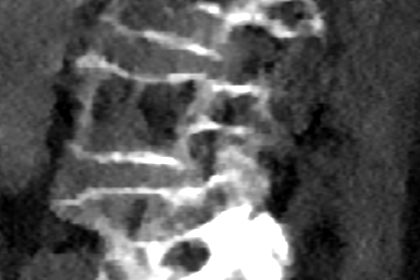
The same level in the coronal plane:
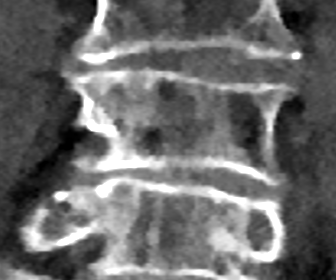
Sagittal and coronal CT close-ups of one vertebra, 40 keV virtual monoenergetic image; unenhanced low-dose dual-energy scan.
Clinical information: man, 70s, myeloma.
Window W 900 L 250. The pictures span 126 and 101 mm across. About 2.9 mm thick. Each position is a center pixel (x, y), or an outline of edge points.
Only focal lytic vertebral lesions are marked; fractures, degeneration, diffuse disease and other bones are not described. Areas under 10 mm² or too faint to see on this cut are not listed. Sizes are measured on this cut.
Region: lumbar spine.
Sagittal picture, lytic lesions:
| Label | Size on this cut | Position |
|---|---|---|
| focal osteolytic lesion | partly shown | outline (129, 0) (230, 0) (223, 6) (214, 2) (183, 3) (175, 7) (167, 5) (171, 12) (167, 14) (169, 18) (165, 22) (129, 22) (122, 17) (125, 8) (122, 4) |
| focal osteolytic lesion | 11 x 5 mm | center (101, 104) |
| focal osteolytic lesion | 23 x 15 mm | center (166, 113) |
| focal osteolytic lesion | partly shown | center (114, 272) |
| focal osteolytic lesion | 11 x 5 mm | outline (136, 200) (143, 200) (147, 205) (140, 217) (139, 227) (133, 234) (129, 234) (125, 219) (131, 214) |
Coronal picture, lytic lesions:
| Finding | Size | Location |
|---|---|---|
| focal osteolytic lesion | partly shown | outline (117, 0) (146, 0) (147, 7) (154, 13) (180, 14) (186, 7) (179, 0) (255, 0) (257, 7) (247, 16) (248, 22) (226, 22) (219, 32) (114, 34) (111, 22) (130, 24) (140, 20) (132, 12) (119, 12) |
| focal osteolytic lesion | 24 x 9 mm | outline (233, 93) (249, 94) (259, 109) (260, 133) (256, 141) (264, 166) (255, 166) (247, 151) (241, 146) (240, 128) (234, 123) (229, 106) (228, 98) |
| focal osteolytic lesion | 11 x 7 mm | center (171, 233) |
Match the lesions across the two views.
Sagittal center (166, 113) matches coronal center (246, 129); AP 17 mm, transverse 11 mm, craniocaudal 22 mm.